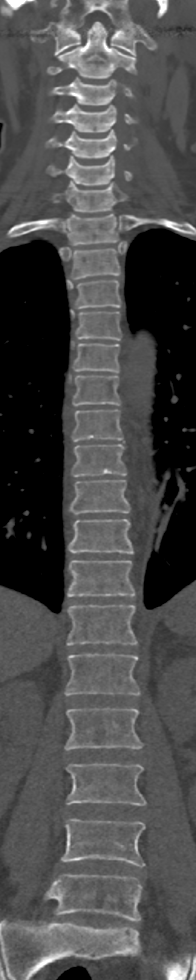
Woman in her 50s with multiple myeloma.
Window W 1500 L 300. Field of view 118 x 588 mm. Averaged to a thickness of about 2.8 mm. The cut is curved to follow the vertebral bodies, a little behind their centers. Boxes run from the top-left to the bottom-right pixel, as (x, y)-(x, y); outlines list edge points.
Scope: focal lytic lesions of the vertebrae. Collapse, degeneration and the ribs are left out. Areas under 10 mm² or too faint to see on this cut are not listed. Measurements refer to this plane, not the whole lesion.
Coronal reconstruction of a spine CT, conventional image; non-contrast, dual-layer spectral CT.
Vertebrae in view: C1 to L5.
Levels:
C1: (31, 21)-(157, 55); C2: (47, 21)-(137, 78); C3: (52, 77)-(132, 105); C4: (52, 104)-(135, 132); C5: (46, 130)-(136, 157); C6: (46, 156)-(131, 185); C7: (51, 182)-(127, 212); T1: (66, 214)-(118, 244); T2: (70, 249)-(120, 279); T3: (75, 281)-(121, 308); T4: (75, 312)-(122, 340); T5: (72, 344)-(120, 371); T6: (72, 376)-(120, 404); T7: (72, 410)-(123, 440); T8: (70, 445)-(126, 476); T9: (69, 480)-(130, 514); T10: (68, 519)-(132, 552); T11: (67, 561)-(134, 596); T12: (67, 605)-(137, 644); L1: (64, 654)-(140, 694); L2: (65, 708)-(143, 749); L3: (66, 763)-(146, 805); L4: (61, 818)-(145, 865); L5: (45, 874)-(141, 920)
Lesions:
Lytic lesion, 4 x 3 mm, at (70, 198)-(76, 204). Lytic lesion, 6 x 3 mm, at (81, 347)-(87, 356). 10 x 3 mm lytic lesion, at (107, 381)-(112, 397). Lytic lesion, 9 x 6 mm, at (95, 730)-(104, 743). 11 x 6 mm lytic lesion, at (94, 892)-(105, 907). Lytic lesion, 14 x 9 mm, at (109, 897)-(130, 913).
Total: six lytic lesions. The largest measures 14 x 9 mm.